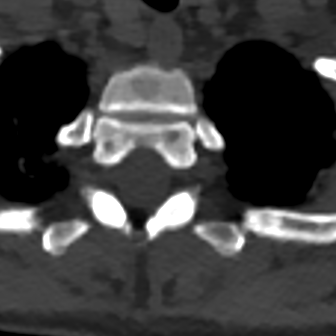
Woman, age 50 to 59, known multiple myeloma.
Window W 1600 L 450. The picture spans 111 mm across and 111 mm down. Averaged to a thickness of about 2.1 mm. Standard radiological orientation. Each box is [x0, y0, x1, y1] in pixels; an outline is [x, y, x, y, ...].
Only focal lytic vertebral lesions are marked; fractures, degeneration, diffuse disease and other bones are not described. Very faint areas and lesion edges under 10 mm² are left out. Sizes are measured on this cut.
Axial CT slice, enlarged on the vertebra, 40 keV virtual monoenergetic image; unenhanced low-dose dual-energy scan.
Thoracic spine.
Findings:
No lytic lesion was outlined on this cut.